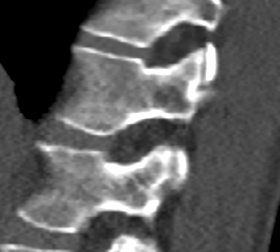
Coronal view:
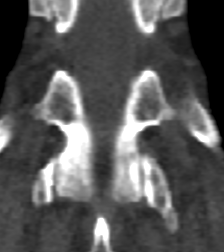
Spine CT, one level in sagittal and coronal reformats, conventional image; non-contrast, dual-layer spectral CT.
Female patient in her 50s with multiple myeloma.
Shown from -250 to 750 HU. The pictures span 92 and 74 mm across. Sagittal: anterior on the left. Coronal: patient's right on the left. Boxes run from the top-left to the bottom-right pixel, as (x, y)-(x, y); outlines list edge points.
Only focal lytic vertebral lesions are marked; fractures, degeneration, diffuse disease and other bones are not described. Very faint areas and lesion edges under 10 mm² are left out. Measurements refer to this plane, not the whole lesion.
Region: thoracic and lumbar spine.
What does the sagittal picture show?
| Label | Size on this cut | Position |
|---|---|---|
| osteolytic lesion | 11 mm, mean about 70 HU | (154, 88)-(185, 108) |
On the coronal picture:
| Label | Size on this cut | Position |
|---|---|---|
| osteolytic lesion | 9 mm | (50, 96)-(70, 120) |
| osteolytic lesion | 6 mm | (142, 98)-(158, 112) |
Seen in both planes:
The lesion at (154, 88)-(185, 108) (sagittal) is the one at (50, 96)-(70, 120) (coronal): 10 mm front to back, 7 mm side to side, 8 mm tall.